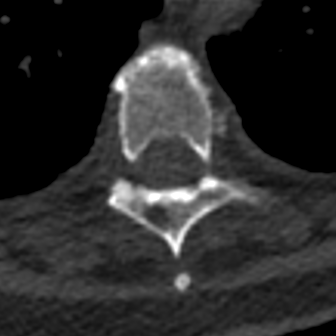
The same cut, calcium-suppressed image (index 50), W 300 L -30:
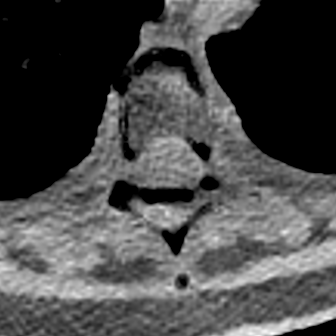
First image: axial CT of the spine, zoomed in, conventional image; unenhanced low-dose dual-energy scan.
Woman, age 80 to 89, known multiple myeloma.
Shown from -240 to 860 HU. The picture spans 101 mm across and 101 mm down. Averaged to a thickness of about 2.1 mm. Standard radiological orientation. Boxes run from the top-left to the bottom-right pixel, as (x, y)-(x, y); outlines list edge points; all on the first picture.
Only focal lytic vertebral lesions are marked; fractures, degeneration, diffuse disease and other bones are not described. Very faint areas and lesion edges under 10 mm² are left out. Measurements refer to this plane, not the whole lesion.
The slice lies in the thoracic spine.
Level: T4.
Vertebra: (109, 48)-(251, 288).
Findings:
8 x 6 mm lytic lesion, outline (154, 206) (163, 209) (167, 216) (163, 229) (144, 216) (144, 210).
In all, one lytic lesion on this image.